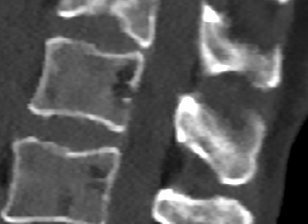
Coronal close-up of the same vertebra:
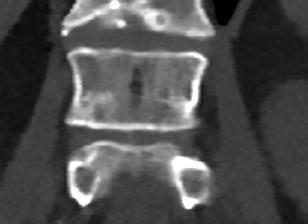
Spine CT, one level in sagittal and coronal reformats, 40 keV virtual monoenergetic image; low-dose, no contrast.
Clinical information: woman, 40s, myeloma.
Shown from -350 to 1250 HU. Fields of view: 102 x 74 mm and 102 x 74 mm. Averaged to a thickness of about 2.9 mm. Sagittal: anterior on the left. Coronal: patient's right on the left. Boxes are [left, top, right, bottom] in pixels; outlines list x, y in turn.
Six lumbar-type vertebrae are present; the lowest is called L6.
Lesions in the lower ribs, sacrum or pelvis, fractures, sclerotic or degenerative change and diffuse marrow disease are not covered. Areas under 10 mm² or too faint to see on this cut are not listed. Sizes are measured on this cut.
Region: lumbar spine.
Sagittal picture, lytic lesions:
- Osteolytic lesion, 0.5 x 0.4 cm, at [45, 87, 56, 102].
- Osteolytic lesion, 1.7 x 0.8 cm, outline [130, 60, 136, 61, 136, 67, 126, 83, 133, 92, 129, 97, 122, 99, 127, 105, 117, 108, 107, 98, 110, 95, 110, 82, 116, 80, 117, 71].
- Osteolytic lesion, 0.7 x 0.5 cm, at [56, 195, 71, 214].
- Osteolytic lesion, 0.6 x 0.4 cm, seen as 2 separate areas, of which the first was measured, [87, 166, 106, 177] and [85, 182, 104, 193].
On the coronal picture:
- Osteolytic lesion, 1.2 x 0.4 cm, at [128, 69, 141, 106].
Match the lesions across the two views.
The lesion at [107, 60, 136, 108] (sagittal) is the one at [128, 69, 141, 106] (coronal): 10 mm front to back, 4 mm side to side, 16 mm tall.